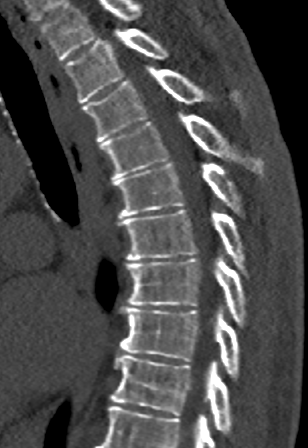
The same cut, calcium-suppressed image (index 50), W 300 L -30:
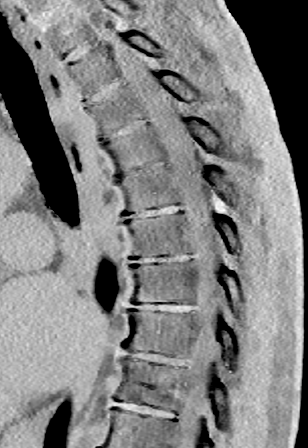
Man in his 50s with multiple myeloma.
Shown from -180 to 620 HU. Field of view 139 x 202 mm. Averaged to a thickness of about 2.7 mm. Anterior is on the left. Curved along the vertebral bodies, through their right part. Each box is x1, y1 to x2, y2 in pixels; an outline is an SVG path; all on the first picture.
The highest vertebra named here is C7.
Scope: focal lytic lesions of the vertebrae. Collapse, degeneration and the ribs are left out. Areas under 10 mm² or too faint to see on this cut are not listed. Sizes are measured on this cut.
Top picture: sagittal CT reformat of the spine, standard (polyenergetic) image; non-contrast, dual-layer spectral CT.
Vertebrae in view: C7 to T10.
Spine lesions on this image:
- Focal lytic lesion, 5 x 3 mm, at x1=164 y1=237 x2=170 y2=248.
- Focal lytic lesion, 5 x 3 mm, at x1=142 y1=324 x2=150 y2=331.
- Focal lytic lesion, 9 x 3 mm, at x1=122 y1=421 x2=130 y2=439.